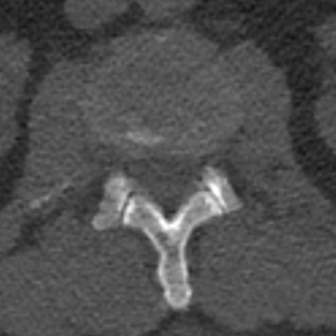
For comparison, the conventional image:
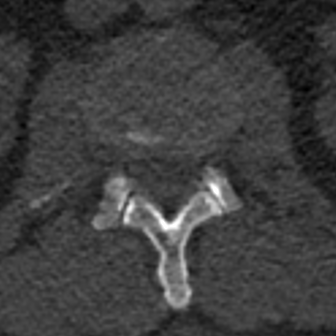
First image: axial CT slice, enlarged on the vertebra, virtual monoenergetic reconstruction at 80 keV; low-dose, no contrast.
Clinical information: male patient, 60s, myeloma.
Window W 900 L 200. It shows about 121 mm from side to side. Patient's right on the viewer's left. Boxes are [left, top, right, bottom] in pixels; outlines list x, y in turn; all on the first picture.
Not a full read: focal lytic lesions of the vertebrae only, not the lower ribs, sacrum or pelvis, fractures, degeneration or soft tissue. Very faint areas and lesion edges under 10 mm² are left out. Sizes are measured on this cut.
Lumbar spine.
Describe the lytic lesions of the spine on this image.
No focal lytic lesion is marked on this image.